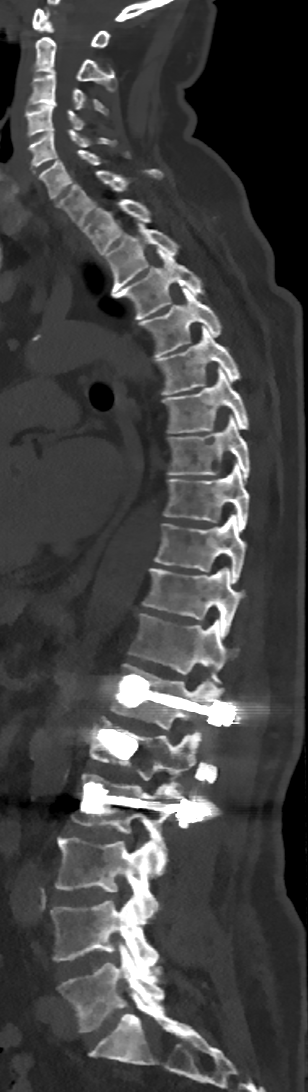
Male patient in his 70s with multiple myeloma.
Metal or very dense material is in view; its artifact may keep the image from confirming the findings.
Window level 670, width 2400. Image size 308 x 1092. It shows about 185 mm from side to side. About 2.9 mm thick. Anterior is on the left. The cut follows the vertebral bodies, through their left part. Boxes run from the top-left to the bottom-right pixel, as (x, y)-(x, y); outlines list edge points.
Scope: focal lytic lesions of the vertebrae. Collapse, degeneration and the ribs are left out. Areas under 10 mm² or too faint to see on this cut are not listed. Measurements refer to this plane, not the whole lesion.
Spine CT, sagittal reformat, monoenergetic 40 keV image; non-contrast, dual-layer spectral CT.
The image shows C1 to L5.
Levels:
C1: (33, 8)-(109, 47); C2: (34, 37)-(115, 83); C3: (28, 72)-(108, 114); C4: (25, 104)-(83, 134); C5: (28, 130)-(115, 166); C6: (39, 150)-(100, 197); C7: (57, 169)-(162, 225); T1: (82, 199)-(150, 254); T2: (106, 225)-(178, 294); T3: (115, 249)-(201, 318); T4: (139, 289)-(220, 356); T5: (157, 327)-(240, 393); T6: (163, 369)-(248, 434); T7: (168, 418)-(250, 480); T8: (163, 465)-(249, 530); T9: (155, 516)-(246, 582); T10: (143, 569)-(240, 636); T11: (129, 614)-(235, 691); T12: (111, 665)-(220, 728); L1: (90, 719)-(201, 779); L2: (72, 774)-(178, 874); L3: (55, 838)-(157, 924); L4: (50, 898)-(158, 974); L5: (57, 945)-(163, 1032)
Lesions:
- Focal lytic lesion, 6 x 4 mm, at (90, 227)-(96, 234).
- Focal lytic lesion, 6 x 3 mm, at (192, 454)-(196, 463).
- Focal lytic lesion, 6 x 4 mm, at (205, 437)-(214, 444).
- Focal lytic lesion, 7 x 3 mm, at (212, 459)-(217, 469).
- Focal lytic lesion, 5 x 4 mm, at (184, 536)-(191, 543).